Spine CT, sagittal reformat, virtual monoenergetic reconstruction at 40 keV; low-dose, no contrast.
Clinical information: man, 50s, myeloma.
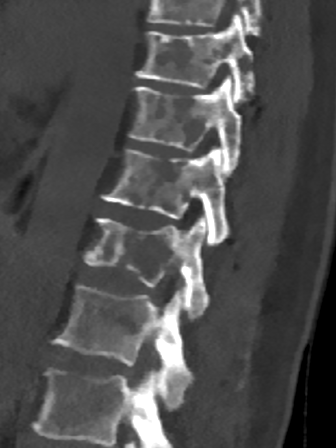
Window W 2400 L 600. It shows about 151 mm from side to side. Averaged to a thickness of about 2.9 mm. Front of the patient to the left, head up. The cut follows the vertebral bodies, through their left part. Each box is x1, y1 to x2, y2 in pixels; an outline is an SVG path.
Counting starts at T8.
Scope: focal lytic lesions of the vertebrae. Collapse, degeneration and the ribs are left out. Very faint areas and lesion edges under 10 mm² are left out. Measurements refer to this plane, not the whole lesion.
Levels shown: T8 to L2.
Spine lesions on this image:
17 by 14 mm focal lytic lesion, outline M176 39L186 44L192 53L191 58L187 62L192 66H187L184 70H178L174 61H168L164 65H160L155 60L158 54L168 48L166 44Z. 8 by 6 mm focal lytic lesion, at x1=238 y1=55 x2=252 y2=72. Focal lytic lesion, 10 by 4 mm, at x1=155 y1=97 x2=165 y2=118. Focal lytic lesion, 23 by 14 mm, outline M180 97H191L193 99L194 105L191 106L188 111L191 118H206L200 135L188 146L184 145L186 135L182 129L183 123L175 120L173 100Z. Focal lytic lesion, 6 by 4 mm, at x1=129 y1=193 x2=141 y2=204. Focal lytic lesion, 17 by 12 mm, outline M162 159H167L171 163H180L184 165L172 168L178 173L174 181H163L160 185H153L160 175L151 172L154 169L150 161Z. Focal lytic lesion, 9 by 5 mm, at x1=102 y1=241 x2=113 y2=260. 24 by 19 mm focal lytic lesion, outline M132 232L137 233L134 239L140 241H143L148 235H155L165 243L170 251L166 258L167 262L161 263L156 274L151 278L143 276L133 264L118 262L125 254L123 245L125 235Z. 14 by 7 mm focal lytic lesion, at x1=112 y1=315 x2=137 y2=334.
Summary: nine focal lytic lesions. The largest measures 24 by 19 mm.